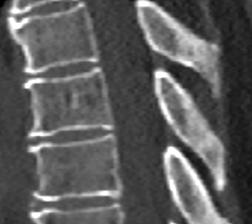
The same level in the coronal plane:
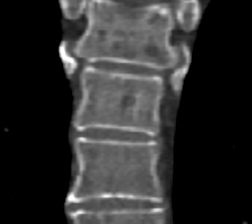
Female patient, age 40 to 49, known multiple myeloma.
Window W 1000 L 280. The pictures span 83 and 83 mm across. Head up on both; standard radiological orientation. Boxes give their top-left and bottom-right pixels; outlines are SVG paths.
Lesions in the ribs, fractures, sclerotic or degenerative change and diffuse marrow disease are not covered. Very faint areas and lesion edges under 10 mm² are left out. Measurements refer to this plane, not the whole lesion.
Sagittal and coronal CT close-ups of one vertebra, conventional image; non-contrast, dual-layer spectral CT.
Thoracic spine.
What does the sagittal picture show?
| Finding | Size | Location |
|---|---|---|
| lytic lesion | 5 by 4 mm | x1=83 y1=94 x2=95 y2=107 |
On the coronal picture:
| Finding | Size | Location |
|---|---|---|
| lytic lesion | 8 by 4 mm | x1=145 y1=41 x2=161 y2=60 |
| lytic lesion | 6 by 4 mm | x1=120 y1=96 x2=135 y2=109 |
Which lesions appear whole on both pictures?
Sagittal x1=83 y1=94 x2=95 y2=107 matches coronal x1=120 y1=96 x2=135 y2=109; AP 4 mm, transverse 5 mm, craniocaudal 4 mm.